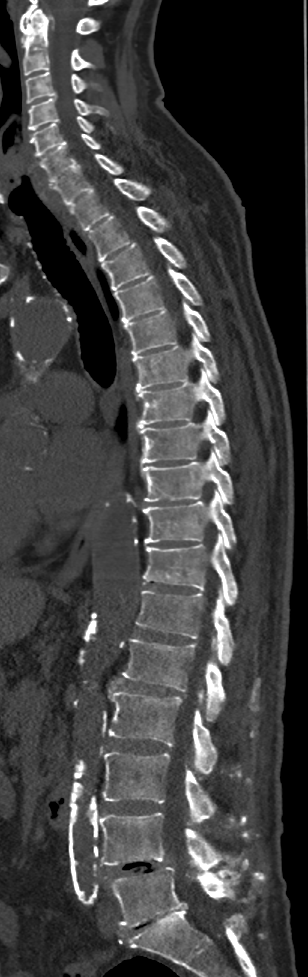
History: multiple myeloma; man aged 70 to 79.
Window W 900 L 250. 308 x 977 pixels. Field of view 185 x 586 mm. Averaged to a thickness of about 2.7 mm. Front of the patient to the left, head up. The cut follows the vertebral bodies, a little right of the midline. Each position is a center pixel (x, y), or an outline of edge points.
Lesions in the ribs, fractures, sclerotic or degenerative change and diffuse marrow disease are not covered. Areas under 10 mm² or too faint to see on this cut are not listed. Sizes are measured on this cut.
Sagittal reconstruction of a spine CT, conventional reconstruction; unenhanced low-dose dual-energy scan.
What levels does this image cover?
Levels shown: C1 to L5.
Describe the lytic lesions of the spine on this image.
No focal lytic lesion is marked on this image.